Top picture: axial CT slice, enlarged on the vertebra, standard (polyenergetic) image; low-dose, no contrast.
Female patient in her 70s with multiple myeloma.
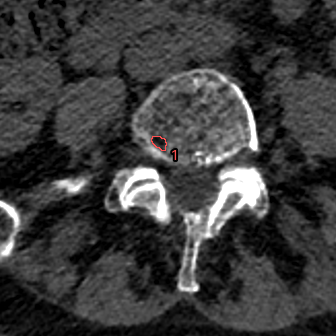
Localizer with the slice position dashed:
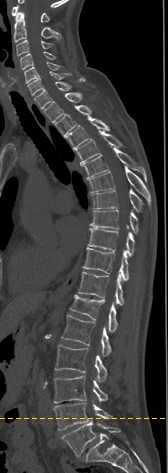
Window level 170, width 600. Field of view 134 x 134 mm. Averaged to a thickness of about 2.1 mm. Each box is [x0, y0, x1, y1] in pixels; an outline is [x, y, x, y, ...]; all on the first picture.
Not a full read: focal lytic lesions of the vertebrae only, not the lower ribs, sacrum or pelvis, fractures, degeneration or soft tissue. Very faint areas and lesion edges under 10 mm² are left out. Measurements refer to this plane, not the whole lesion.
Levels in the slice: L4 and L5.
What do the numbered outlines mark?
1. Focal osteolytic lesion, 7 by 4 mm, at [152, 137, 165, 149].